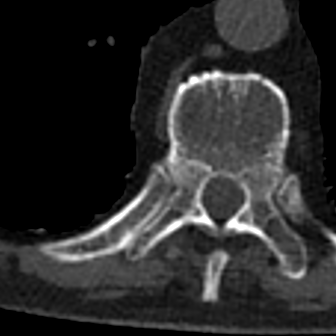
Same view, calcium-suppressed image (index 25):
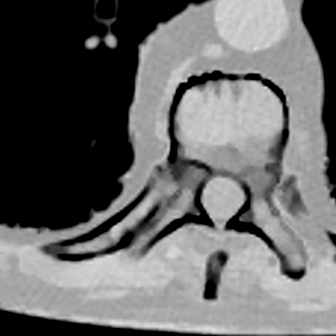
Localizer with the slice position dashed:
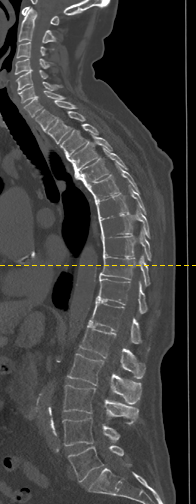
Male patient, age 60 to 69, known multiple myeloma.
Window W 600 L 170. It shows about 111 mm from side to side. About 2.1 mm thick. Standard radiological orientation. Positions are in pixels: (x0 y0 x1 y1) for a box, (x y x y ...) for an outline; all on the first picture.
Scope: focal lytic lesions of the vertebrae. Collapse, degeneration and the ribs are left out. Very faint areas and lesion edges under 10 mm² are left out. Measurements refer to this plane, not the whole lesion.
Top picture: spine CT, axial close-up, 120 keV virtual monoenergetic image; low-dose technique without contrast.
The slice cuts parts of T9 and T10.
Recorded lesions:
| Finding | Size | Location |
|---|---|---|
| lytic lesion | 3.5 x 2.1 cm | outline (251 81 266 86 282 105 282 127 269 141 252 135 239 147 233 141 218 146 189 140 182 133 179 109 191 90 199 95 211 93 219 99 228 84 226 93 238 106 239 123 241 100 247 96) |
| lytic lesion | 0.6 x 0.3 cm | (179 190 189 206) |